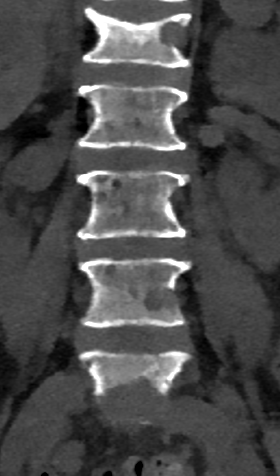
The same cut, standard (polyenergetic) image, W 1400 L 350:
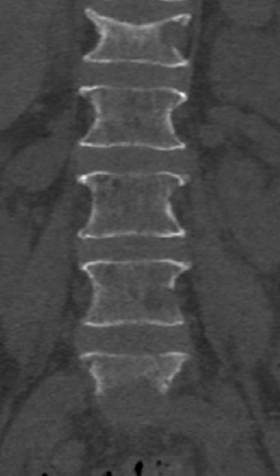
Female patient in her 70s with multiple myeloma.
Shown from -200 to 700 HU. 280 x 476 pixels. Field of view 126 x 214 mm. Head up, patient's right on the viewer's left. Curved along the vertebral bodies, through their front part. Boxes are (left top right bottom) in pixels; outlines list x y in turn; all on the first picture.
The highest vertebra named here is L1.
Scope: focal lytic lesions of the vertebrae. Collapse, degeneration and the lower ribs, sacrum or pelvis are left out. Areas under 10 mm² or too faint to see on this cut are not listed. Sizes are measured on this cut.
Top picture: coronal CT reformat of the spine, monoenergetic 40 keV image; low-dose, no contrast.
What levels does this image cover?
Levels shown: L1 to L5.
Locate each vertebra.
L1: (84 9 190 66)
L2: (79 86 186 149)
L3: (79 171 185 237)
L4: (81 259 191 326)
L5: (81 352 188 411)
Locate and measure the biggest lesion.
Osteolytic lesion, 23 x 11 mm, outline (138 376 144 376 149 380 156 389 156 392 138 401 120 403 117 405 107 404 107 395 105 393 108 390 119 385 129 384 136 380).
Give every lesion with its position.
- Osteolytic lesion, 12 x 9 mm, outline (168 22 175 22 180 25 180 30 176 34 174 40 175 46 171 47 168 47 163 43 159 37 159 30).
- Osteolytic lesion, 10 x 6 mm, at (110 202 130 216).
- Osteolytic lesion, 5 x 3 mm, at (111 179 121 186).
- Osteolytic lesion, 6 x 4 mm, at (105 265 115 274).
- Osteolytic lesion, 10 x 8 mm, outline (152 290 155 290 158 293 158 297 162 300 162 305 159 310 148 310 144 305 146 294 148 291).
- Osteolytic lesion, 23 x 11 mm, outline (138 376 144 376 149 380 156 389 156 392 138 401 120 403 117 405 107 404 107 395 105 393 108 390 119 385 129 384 136 380).